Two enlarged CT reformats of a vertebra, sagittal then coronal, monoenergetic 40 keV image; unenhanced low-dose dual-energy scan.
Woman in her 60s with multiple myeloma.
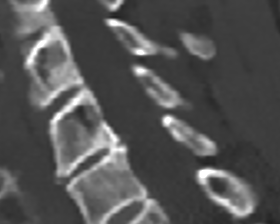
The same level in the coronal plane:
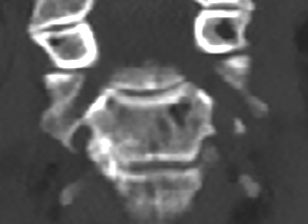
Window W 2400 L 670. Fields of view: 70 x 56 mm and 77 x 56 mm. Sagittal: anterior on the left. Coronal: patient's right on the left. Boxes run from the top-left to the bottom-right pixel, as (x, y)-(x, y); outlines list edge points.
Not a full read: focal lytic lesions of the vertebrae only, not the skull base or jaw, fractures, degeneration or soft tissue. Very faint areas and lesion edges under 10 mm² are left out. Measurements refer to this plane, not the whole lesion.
Region: cervical spine.
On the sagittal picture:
- 8 x 3 mm focal lytic lesion, at (73, 105)-(92, 133).
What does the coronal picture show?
6 x 5 mm focal lytic lesion, outline (172, 104) (187, 105) (184, 125) (169, 114).
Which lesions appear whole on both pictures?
Sagittal (73, 105)-(92, 133) matches coronal (169, 104)-(188, 125); AP 5 mm, transverse 5 mm, craniocaudal 7 mm.